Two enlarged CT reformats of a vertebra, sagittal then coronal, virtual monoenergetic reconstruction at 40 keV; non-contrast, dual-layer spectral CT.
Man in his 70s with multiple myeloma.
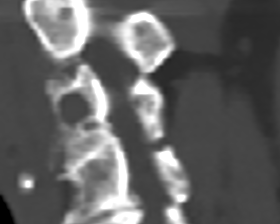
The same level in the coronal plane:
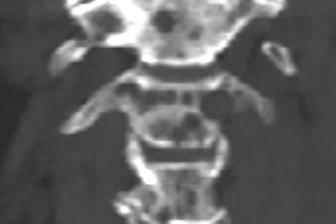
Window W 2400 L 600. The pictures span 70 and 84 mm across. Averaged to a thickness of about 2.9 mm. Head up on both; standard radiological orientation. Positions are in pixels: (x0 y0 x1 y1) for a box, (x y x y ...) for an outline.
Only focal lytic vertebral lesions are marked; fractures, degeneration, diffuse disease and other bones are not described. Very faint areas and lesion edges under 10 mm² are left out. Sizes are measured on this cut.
Region: cervical spine.
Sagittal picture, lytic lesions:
Osteolytic lesion, 0.8 x 0.7 cm, at (61 94 87 122).
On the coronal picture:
0.6 x 0.5 cm osteolytic lesion, at (94 12 117 37). Osteolytic lesion, 0.6 x 0.5 cm, at (153 11 175 32). Osteolytic lesion, 1.5 x 0.6 cm, outline (121 83 134 85 141 94 171 91 175 98 143 110 138 99 118 90). 0.8 x 0.7 cm osteolytic lesion, seen as 2 separate areas, of which the first was measured, (200 89 230 118) and (173 115 199 140).